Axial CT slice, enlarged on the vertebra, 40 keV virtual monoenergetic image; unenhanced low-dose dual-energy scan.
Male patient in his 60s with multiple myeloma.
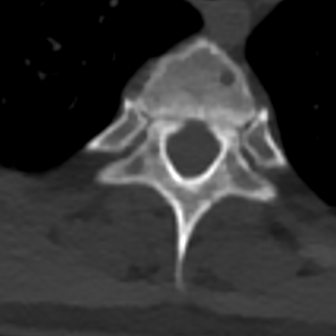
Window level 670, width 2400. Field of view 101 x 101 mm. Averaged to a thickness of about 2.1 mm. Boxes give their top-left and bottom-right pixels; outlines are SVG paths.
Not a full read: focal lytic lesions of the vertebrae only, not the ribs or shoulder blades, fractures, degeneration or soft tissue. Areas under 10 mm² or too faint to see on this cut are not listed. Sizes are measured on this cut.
Region: thoracic spine.
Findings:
5 x 4 mm lytic lesion, at x1=220 y1=70 x2=235 y2=85.
Total: one lytic lesion.